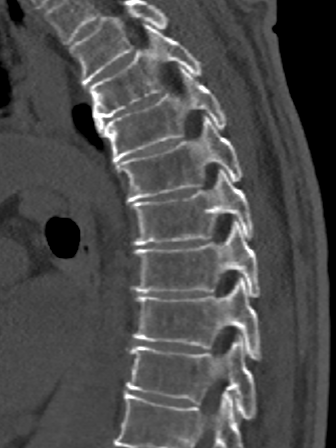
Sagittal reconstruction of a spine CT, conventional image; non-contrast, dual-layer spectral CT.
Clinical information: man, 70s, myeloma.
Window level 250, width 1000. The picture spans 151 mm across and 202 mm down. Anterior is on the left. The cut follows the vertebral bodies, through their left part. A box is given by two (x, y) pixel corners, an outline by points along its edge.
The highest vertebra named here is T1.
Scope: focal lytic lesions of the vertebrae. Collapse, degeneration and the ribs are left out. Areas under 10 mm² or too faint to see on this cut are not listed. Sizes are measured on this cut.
Levels shown: T1 to T10.
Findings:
Focal osteolytic lesion, 9 mm, at (114, 88)-(129, 104).